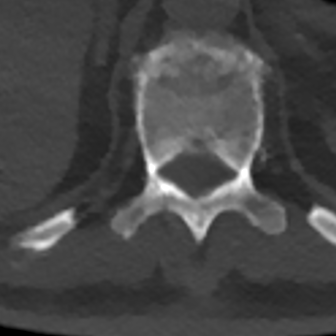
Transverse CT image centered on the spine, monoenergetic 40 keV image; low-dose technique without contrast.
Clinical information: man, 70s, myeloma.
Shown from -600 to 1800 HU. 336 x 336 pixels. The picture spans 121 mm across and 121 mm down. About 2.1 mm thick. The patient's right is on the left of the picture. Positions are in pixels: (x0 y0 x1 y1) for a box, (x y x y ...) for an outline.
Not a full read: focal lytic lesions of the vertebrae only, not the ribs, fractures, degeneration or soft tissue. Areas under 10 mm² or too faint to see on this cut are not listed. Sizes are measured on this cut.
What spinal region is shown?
Region: thoracic spine.
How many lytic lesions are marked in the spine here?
One focal lytic lesion.
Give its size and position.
- Focal lytic lesion, 7 by 5 mm, at (217 74 232 90).